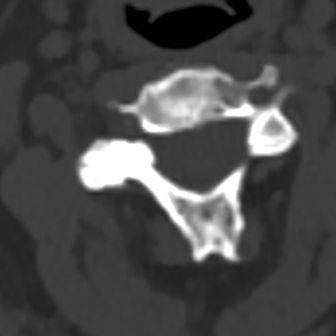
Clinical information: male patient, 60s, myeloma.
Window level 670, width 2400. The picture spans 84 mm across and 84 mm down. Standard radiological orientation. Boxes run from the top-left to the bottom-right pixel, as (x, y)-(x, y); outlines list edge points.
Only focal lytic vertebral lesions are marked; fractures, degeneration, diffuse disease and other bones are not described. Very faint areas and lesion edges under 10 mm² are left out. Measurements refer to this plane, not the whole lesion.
Axial CT slice, enlarged on the vertebra, 40 keV virtual monoenergetic image; low-dose technique without contrast.
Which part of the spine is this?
Cervical spine.
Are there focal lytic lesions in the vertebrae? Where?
No lytic lesion was outlined on this cut.